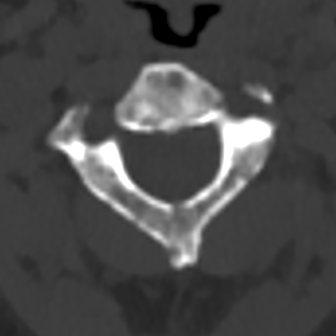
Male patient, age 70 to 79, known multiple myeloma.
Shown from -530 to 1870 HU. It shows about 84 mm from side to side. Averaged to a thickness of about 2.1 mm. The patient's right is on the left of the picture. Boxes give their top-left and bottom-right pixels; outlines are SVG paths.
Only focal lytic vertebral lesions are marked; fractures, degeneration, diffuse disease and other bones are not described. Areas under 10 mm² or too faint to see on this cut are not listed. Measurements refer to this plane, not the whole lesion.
Axial CT slice, enlarged on the vertebra, virtual monoenergetic reconstruction at 40 keV; unenhanced low-dose dual-energy scan.
The slice passes through C2.
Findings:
No lytic lesion was outlined on this cut.